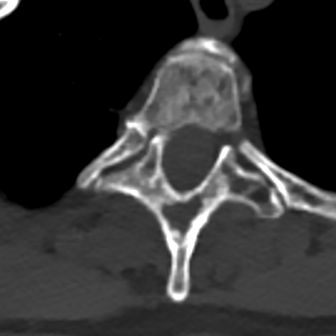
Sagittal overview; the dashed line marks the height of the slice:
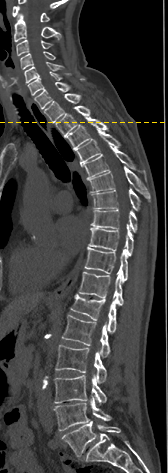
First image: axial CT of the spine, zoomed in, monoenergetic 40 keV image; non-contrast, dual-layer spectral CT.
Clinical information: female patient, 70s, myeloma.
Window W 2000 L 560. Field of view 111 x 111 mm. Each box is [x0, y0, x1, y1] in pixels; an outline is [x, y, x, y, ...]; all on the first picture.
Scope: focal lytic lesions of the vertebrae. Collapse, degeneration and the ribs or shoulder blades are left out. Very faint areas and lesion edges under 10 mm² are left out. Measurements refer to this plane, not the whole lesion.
The slice cuts parts of T1, T2 and T3.
Findings:
7 x 3 mm osteolytic lesion, at [179, 68, 196, 84]. Osteolytic lesion, 6 x 4 mm, at [182, 97, 198, 109]. Osteolytic lesion, 5 x 3 mm, at [217, 78, 226, 92]. Osteolytic lesion, 13 x 10 mm, outline [193, 198, 197, 198, 201, 205, 182, 231, 170, 222, 163, 210, 167, 205, 187, 203].
In all, four osteolytic lesions on this image. Largest: 13 x 10 mm.